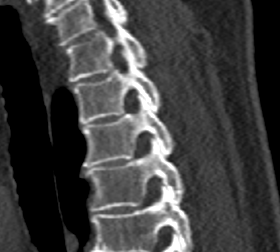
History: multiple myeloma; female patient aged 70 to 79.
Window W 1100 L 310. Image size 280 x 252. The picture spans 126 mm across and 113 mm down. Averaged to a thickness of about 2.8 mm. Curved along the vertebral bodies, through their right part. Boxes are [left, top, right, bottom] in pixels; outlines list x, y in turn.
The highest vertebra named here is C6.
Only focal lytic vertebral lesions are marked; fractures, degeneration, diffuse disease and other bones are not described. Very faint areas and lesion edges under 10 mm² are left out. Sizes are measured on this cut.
Sagittal CT reformat of the spine, conventional image; low-dose technique without contrast.
Vertebrae in view: C6 to T6.
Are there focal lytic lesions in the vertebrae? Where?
6 x 4 mm lytic lesion, at [76, 47, 86, 56].
Summary: one lytic lesion.